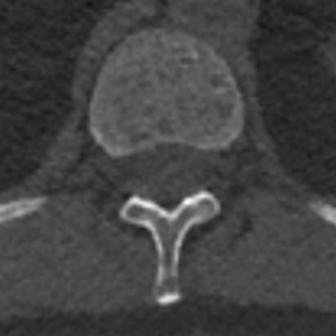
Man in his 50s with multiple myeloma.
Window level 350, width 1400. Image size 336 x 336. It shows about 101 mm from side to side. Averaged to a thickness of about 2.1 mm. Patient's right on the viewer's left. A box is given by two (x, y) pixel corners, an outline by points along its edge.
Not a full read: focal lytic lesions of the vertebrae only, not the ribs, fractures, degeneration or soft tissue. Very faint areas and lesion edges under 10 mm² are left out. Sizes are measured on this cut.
Axial CT of the spine, zoomed in, standard (polyenergetic) image; non-contrast, dual-layer spectral CT.
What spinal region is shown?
The slice lies in the thoracic spine.
Level: T12.
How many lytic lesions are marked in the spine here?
Two lytic lesions.
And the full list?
Lytic lesion, 5 by 4 mm, at (159, 120)-(171, 132).
Lytic lesion, 5 by 4 mm, at (211, 74)-(223, 86).